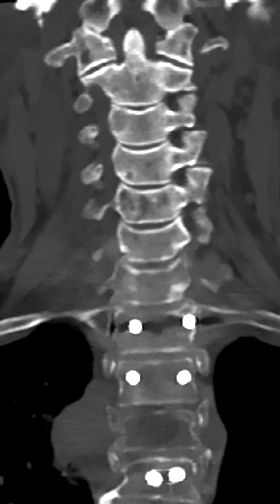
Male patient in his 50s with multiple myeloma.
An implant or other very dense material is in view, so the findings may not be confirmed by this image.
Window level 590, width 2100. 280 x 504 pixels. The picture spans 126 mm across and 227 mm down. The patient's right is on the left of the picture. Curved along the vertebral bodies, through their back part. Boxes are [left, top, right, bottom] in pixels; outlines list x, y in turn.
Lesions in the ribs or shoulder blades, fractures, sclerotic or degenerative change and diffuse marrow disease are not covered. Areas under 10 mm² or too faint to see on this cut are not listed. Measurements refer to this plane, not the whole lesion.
Coronal CT reformat of the spine, monoenergetic 40 keV image; unenhanced low-dose dual-energy scan.
The image shows C1 to T4.
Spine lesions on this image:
[{"label": "osteolytic lesion", "size": "8 x 4 mm", "location": "seen as 2 separate areas, of which the first was measured, [140, 197, 150, 213] and [120, 191, 127, 199]"}]